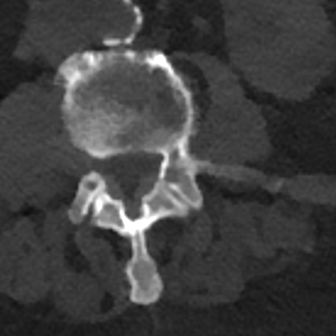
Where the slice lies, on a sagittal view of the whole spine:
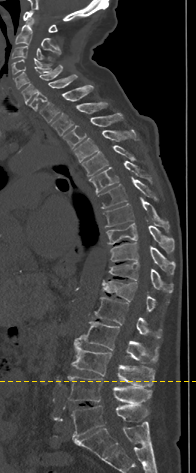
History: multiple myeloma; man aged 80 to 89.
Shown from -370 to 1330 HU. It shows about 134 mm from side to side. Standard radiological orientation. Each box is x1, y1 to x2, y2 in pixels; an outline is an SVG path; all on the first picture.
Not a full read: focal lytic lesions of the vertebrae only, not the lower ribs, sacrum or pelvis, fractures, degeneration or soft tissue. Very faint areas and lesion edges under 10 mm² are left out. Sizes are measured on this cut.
Top picture: axial CT of the spine, zoomed in, monoenergetic 40 keV image; non-contrast, dual-layer spectral CT.
Levels in the slice: L3 and L4.
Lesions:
[{"label": "focal osteolytic lesion", "size": "8 mm", "location": "x1=157 y1=88 x2=172 y2=106"}]